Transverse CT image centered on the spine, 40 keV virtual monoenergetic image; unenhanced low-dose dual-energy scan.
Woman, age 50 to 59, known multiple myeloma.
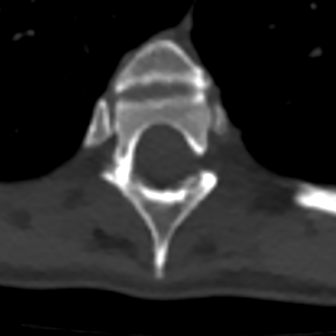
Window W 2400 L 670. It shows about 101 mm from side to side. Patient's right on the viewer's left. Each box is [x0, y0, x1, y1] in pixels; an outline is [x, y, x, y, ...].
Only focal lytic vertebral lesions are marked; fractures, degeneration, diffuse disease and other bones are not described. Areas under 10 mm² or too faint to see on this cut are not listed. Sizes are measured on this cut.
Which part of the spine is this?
The slice lies in the thoracic spine.
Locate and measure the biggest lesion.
No lytic lesion was outlined on this cut.